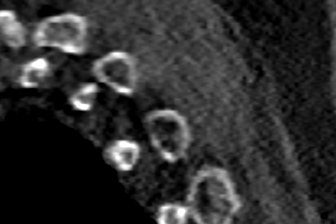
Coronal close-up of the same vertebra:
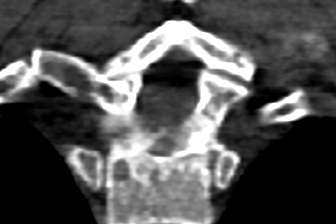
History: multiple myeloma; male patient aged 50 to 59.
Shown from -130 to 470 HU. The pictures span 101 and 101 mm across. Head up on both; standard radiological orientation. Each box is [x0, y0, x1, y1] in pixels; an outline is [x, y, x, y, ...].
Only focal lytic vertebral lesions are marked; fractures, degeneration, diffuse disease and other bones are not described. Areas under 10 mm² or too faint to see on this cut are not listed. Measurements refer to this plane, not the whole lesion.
Spine CT, one level in sagittal and coronal reformats, standard (polyenergetic) image; low-dose technique without contrast.
The pictures show the cervical and thoracic spine.
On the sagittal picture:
| Finding | Size | Location |
|---|---|---|
| focal osteolytic lesion | 7 x 5 mm | [106, 63, 125, 81] |
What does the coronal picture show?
| Label | Size on this cut | Position |
|---|---|---|
| focal osteolytic lesion | 8 x 4 mm | outline [67, 68, 79, 73, 86, 82, 85, 88, 80, 89, 67, 82, 64, 77] |
| focal osteolytic lesion | 6 x 5 mm | [113, 161, 128, 180] |
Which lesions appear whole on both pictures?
The lesion at [106, 63, 125, 81] (sagittal) is the one at [64, 68, 86, 89] (coronal): 6 mm front to back, 7 mm side to side, 6 mm tall.